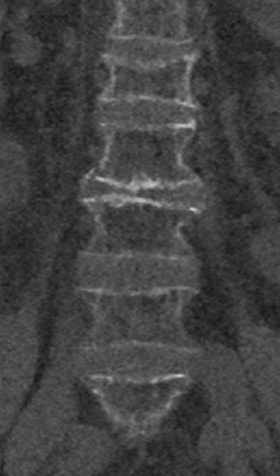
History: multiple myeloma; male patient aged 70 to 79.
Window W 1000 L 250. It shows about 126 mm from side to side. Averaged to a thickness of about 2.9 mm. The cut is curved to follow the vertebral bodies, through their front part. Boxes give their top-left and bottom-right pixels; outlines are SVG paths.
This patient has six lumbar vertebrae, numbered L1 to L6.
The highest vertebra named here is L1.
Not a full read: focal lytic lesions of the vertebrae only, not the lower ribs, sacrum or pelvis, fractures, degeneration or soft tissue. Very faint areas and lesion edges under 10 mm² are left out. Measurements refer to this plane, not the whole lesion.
Spine CT, coronal reformat, standard (polyenergetic) image; non-contrast, dual-layer spectral CT.
The image shows L1 to L6.
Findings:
Osteolytic lesion, 9 by 4 mm, seen as 2 separate areas, of which the first was measured, x1=156 y1=89 x2=174 y2=97 and x1=153 y1=76 x2=171 y2=84.
Osteolytic lesion, 10 by 6 mm, at x1=149 y1=135 x2=162 y2=155.
Osteolytic lesion, 35 by 21 mm, outline M129 205L140 209L148 205L152 210L175 211L178 220L173 226L168 222L166 230L157 235V244L150 251L122 246L108 249V233L105 228L107 219L104 213L107 208L117 213Z.
Osteolytic lesion, 14 by 9 mm, outline M112 311L123 318L126 317L130 324L131 326L126 337H121L119 331L120 327L117 323L110 322L109 326L106 327V323L110 320Z.
Osteolytic lesion, 15 by 8 mm, at x1=136 y1=295 x2=165 y2=313.
Osteolytic lesion, 22 by 15 mm, at x1=134 y1=383 x2=169 y2=420.